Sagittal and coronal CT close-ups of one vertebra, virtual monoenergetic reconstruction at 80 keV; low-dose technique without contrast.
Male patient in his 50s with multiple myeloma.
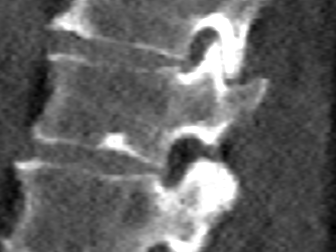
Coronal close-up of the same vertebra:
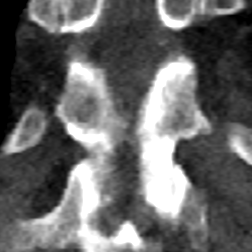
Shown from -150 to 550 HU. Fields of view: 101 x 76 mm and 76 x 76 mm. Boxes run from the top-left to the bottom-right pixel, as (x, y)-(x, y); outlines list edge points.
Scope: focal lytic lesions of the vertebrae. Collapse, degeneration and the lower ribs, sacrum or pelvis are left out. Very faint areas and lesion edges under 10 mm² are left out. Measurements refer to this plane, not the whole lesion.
The pictures show the thoracic and lumbar spine.
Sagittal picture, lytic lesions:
- Focal lytic lesion, 0.7 x 0.5 cm, at (188, 103)-(209, 120).
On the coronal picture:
Focal lytic lesion, 0.8 x 0.4 cm, at (74, 99)-(96, 121).
Focal lytic lesion, 0.5 x 0.3 cm, at (175, 112)-(184, 127).
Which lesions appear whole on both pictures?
Sagittal (188, 103)-(209, 120) matches coronal (74, 99)-(96, 121); AP 6 mm, transverse 7 mm, craniocaudal 7 mm.